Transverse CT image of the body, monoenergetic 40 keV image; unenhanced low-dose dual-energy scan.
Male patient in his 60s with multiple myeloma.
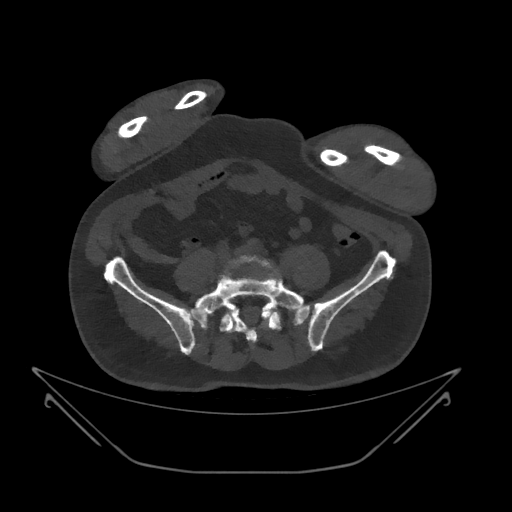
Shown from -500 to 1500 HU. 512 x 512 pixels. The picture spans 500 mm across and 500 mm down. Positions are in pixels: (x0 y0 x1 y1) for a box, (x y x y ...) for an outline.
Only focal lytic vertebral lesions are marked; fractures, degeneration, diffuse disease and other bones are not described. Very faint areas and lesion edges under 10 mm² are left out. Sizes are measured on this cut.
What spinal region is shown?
Region: lumbar spine.
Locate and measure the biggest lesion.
No lytic lesion was outlined on this cut.